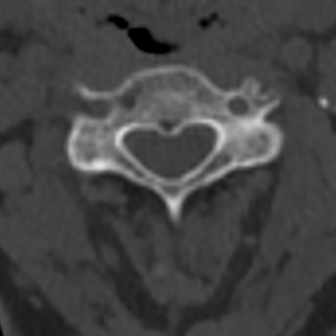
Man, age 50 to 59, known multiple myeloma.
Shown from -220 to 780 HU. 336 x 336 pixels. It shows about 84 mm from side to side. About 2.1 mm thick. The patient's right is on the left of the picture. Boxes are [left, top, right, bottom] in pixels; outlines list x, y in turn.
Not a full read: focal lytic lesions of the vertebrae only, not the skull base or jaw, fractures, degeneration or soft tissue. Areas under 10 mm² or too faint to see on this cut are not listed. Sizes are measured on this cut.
Spine CT, axial close-up, virtual monoenergetic reconstruction at 80 keV; low-dose, no contrast.
Region: cervical spine.
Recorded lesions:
No lytic lesion was outlined on this cut.